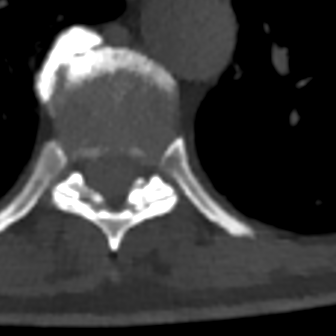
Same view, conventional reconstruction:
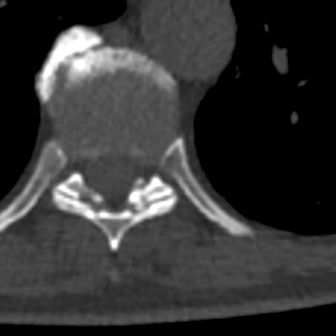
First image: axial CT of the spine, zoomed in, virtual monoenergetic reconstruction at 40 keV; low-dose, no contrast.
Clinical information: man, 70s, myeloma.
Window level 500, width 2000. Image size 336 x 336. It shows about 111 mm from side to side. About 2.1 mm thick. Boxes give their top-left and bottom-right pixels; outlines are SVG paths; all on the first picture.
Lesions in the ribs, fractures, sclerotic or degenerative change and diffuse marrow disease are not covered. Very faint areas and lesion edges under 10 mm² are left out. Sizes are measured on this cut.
The slice lies in the thoracic spine.
Lesions:
No focal lytic lesion is marked on this image.